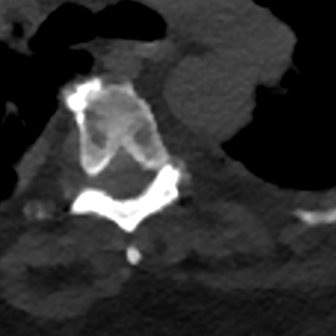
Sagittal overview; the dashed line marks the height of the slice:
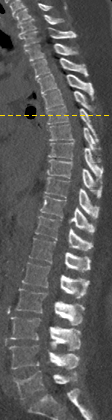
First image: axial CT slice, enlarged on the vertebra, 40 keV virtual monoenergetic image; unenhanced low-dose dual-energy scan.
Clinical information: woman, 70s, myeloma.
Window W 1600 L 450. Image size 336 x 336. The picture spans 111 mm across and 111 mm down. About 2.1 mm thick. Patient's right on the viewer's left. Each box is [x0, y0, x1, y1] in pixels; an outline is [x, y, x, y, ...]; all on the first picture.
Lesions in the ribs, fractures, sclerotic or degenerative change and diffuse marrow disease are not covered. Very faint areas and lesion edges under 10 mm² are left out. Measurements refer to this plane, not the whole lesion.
Level: T5.
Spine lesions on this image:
13 x 5 mm focal lytic lesion, outline [87, 111, 92, 111, 98, 116, 94, 121, 94, 127, 105, 135, 102, 147, 92, 141, 89, 122, 86, 118]. 8 x 6 mm focal lytic lesion, at [133, 123, 152, 145].
Summary: two focal lytic lesions. Largest: 13 x 5 mm.